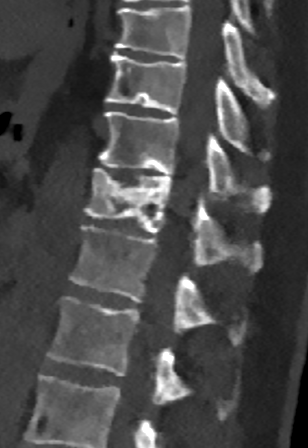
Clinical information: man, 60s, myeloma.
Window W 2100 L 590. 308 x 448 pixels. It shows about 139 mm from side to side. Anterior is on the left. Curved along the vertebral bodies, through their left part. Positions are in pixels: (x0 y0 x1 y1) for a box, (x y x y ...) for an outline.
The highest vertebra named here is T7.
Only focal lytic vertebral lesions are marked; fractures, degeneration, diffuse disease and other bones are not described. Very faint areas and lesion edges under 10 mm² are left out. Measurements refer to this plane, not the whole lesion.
Sagittal CT reformat of the spine, monoenergetic 40 keV image; non-contrast, dual-layer spectral CT.
The image shows T7 to L2.
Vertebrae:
T7: (124 0 249 26)
T8: (116 6 273 107)
T9: (106 54 245 148)
T10: (99 112 269 211)
T11: (84 168 260 270)
T12: (70 226 245 343)
L1: (49 298 223 412)
L2: (25 375 157 447)
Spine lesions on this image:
Focal osteolytic lesion, 10 x 5 mm, at (120 75 130 95). 6 x 3 mm focal osteolytic lesion, in 2 parts (size of the first), (116 203 129 210) and (147 204 154 215). 9 x 4 mm focal osteolytic lesion, at (38 417 48 435).
In all, three focal osteolytic lesions on this image.